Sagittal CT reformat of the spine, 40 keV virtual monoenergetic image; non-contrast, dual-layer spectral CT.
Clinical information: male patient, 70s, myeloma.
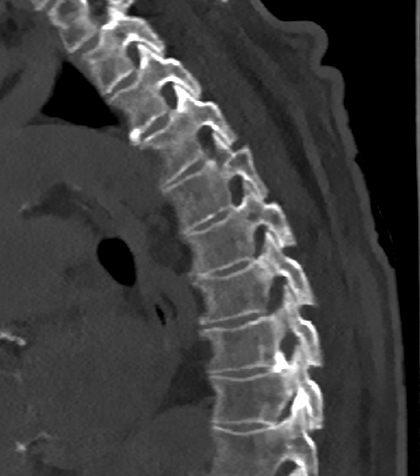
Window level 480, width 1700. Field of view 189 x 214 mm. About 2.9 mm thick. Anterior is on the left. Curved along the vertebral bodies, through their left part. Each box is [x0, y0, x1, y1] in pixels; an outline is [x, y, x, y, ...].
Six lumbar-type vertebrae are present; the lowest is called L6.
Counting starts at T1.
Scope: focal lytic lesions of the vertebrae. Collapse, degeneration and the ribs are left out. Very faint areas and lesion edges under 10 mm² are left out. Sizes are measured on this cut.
Levels shown: T1 to T10.
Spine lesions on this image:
Partly shown osteolytic lesion, at [58, 0, 73, 16]. Osteolytic lesion, 10 x 8 mm, at [64, 22, 83, 42]. Osteolytic lesion, 10 x 5 mm, at [264, 443, 285, 456].
Summary: three osteolytic lesions.